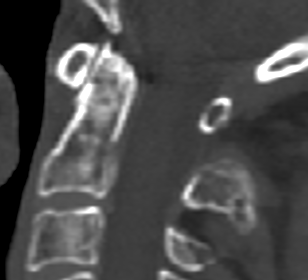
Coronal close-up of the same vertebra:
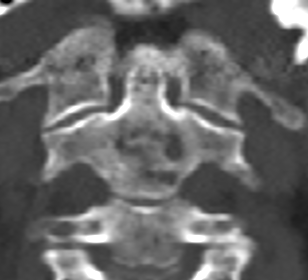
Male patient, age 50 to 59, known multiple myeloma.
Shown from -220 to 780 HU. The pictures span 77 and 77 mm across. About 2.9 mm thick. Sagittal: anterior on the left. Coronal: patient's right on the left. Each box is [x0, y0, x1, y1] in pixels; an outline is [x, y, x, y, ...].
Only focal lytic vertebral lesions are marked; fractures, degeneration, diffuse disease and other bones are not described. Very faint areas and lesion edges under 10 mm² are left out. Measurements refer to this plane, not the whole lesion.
Two enlarged CT reformats of a vertebra, sagittal then coronal, virtual monoenergetic reconstruction at 80 keV; non-contrast, dual-layer spectral CT.
Cervical spine.
Centered on C2. Neighbors in view: C1, C3 and C4.
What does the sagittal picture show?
Focal osteolytic lesion, 0.7 x 0.4 cm, at [60, 139, 82, 162]. 0.8 x 0.2 cm focal osteolytic lesion, at [95, 149, 105, 178]. 1.0 x 0.4 cm focal osteolytic lesion, at [36, 223, 55, 260].
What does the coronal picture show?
Focal osteolytic lesion, 1.7 x 0.6 cm, seen as 2 separate areas, of which the first was measured, outline [119, 139, 129, 149, 139, 149, 148, 156, 152, 171, 173, 174, 172, 183, 141, 177, 142, 157, 118, 149, 115, 144] and [166, 133, 180, 159].